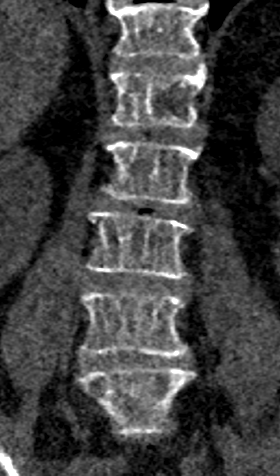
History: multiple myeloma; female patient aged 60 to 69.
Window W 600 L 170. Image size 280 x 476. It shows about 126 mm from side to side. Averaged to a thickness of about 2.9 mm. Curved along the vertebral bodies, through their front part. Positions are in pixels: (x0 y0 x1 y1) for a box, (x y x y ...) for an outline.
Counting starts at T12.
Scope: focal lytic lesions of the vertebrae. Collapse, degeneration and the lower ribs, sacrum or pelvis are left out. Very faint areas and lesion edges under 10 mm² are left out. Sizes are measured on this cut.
Coronal reconstruction of a spine CT, conventional image; low-dose technique without contrast.
The image shows T12 to L5.
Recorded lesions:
- Focal osteolytic lesion, 18 x 15 mm, seen as 3 separate areas, of which the first was measured, (153 83 188 117), (129 77 143 92) and (123 95 130 113); attenuation near 10 HU.
- Focal osteolytic lesion, 14 x 10 mm, seen as 2 separate areas, of which the first was measured, (129 147 152 175) and (160 157 180 197); attenuation near 60 HU.
- Focal osteolytic lesion, 18 x 7 mm, outline (98 217 111 219 113 221 118 241 116 251 112 251 113 248 108 243 105 225 102 220 97 221); attenuation near 30 HU.
- Focal osteolytic lesion, 19 x 15 mm, outline (138 221 143 222 143 233 146 238 153 233 162 238 168 237 169 240 160 248 149 247 149 244 146 242 141 250 141 255 130 253 130 228); attenuation near 40 HU.
- Focal osteolytic lesion, 7 x 4 mm, seen as 3 separate areas, of which the first was measured, (155 323 167 335), (145 303 152 316) and (127 322 134 331).
- Focal osteolytic lesion, 7 x 5 mm, at (90 379 102 391).
- Focal osteolytic lesion, 9 x 6 mm, at (155 375 169 392); attenuation near 50 HU.